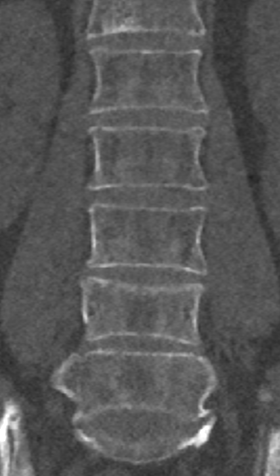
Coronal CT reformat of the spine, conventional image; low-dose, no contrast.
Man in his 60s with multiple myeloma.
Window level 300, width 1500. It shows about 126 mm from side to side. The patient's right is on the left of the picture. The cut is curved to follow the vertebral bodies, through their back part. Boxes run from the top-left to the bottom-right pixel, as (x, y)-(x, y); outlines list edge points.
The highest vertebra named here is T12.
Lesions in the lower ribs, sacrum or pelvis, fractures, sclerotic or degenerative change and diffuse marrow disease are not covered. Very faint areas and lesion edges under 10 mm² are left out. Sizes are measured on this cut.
Levels shown: T12 to L5.
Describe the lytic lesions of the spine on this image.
Lytic lesion, 5 x 4 mm, at (93, 22)-(101, 32). 13 x 9 mm lytic lesion, outline (110, 58) (119, 58) (116, 64) (119, 70) (118, 74) (121, 77) (116, 80) (115, 83) (105, 83) (102, 77) (104, 66). 11 x 7 mm lytic lesion, seen as 2 separate areas, of which the first was measured, (176, 160)-(193, 181) and (181, 150)-(191, 157). Lytic lesion, 18 x 9 mm, outline (172, 218) (191, 220) (193, 222) (191, 224) (193, 228) (191, 232) (193, 235) (193, 243) (189, 250) (189, 254) (187, 255) (184, 254) (186, 244) (182, 242) (182, 238) (177, 232) (177, 229) (182, 225) (185, 227) (188, 225) (186, 223) (174, 223). Lytic lesion, 16 x 12 mm, outline (137, 300) (149, 302) (147, 305) (149, 307) (155, 306) (157, 308) (157, 313) (156, 316) (145, 325) (140, 325) (135, 329) (129, 329) (127, 326) (127, 318) (131, 308) (127, 306) (127, 304). Lytic lesion, 16 x 12 mm, outline (137, 366) (139, 368) (148, 367) (152, 374) (153, 382) (148, 384) (149, 386) (145, 390) (146, 393) (137, 393) (138, 384) (136, 380) (132, 382) (132, 388) (125, 385) (124, 382) (119, 381) (133, 379) (133, 376) (122, 376) (121, 374) (127, 369). Lytic lesion, 8 x 4 mm, at (190, 383)-(206, 392).
In all, seven lytic lesions on this image. Largest: 18 x 9 mm.